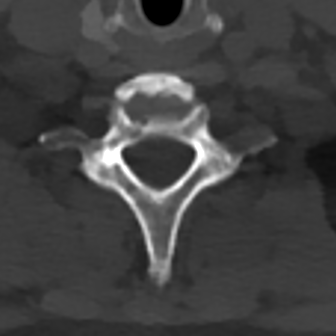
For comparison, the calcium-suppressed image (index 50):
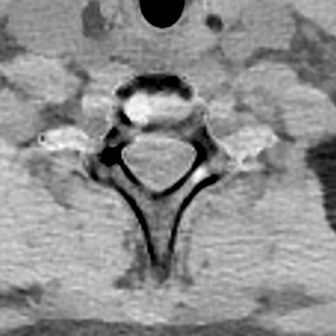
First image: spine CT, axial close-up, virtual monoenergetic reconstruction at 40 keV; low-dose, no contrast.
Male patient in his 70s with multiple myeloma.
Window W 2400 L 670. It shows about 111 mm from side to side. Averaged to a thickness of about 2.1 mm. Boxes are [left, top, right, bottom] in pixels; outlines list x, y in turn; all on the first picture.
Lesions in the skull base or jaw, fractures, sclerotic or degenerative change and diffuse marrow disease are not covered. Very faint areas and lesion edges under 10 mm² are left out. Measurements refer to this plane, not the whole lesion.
The slice lies in the cervical spine.
The slice cuts parts of C6 and C7.
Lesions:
No focal lytic lesion is marked on this image.